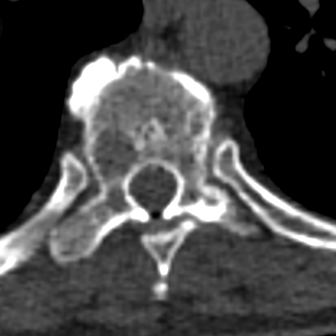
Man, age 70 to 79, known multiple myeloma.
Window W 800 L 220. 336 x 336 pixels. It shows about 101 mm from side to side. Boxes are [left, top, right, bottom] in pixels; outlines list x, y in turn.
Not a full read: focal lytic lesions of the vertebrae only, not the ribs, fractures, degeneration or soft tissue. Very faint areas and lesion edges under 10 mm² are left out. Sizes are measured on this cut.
Axial CT slice, enlarged on the vertebra, standard (polyenergetic) image; unenhanced low-dose dual-energy scan.
Thoracic spine.
Vertebra: [50, 56, 254, 263].
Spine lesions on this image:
1.4 x 1.3 cm focal osteolytic lesion, at [93, 131, 137, 176]; about 60 HU inside.
Total: one focal osteolytic lesion.